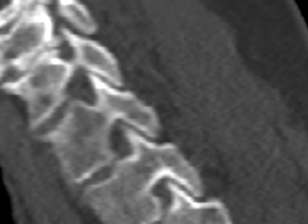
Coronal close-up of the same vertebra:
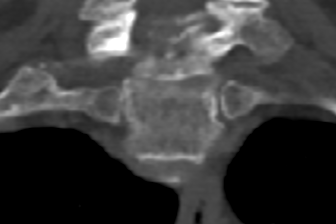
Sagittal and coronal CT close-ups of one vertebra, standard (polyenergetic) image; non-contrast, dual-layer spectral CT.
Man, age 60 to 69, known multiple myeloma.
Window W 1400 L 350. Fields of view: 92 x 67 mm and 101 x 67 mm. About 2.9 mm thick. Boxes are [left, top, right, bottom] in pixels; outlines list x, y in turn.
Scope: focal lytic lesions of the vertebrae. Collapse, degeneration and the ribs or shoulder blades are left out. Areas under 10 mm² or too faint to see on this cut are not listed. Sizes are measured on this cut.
Cervical and thoracic spine.
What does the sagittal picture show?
5 by 3 mm focal lytic lesion, at [134, 163, 151, 172].
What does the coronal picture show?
No lytic lesion is recorded on this cut.